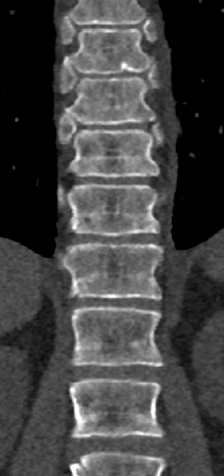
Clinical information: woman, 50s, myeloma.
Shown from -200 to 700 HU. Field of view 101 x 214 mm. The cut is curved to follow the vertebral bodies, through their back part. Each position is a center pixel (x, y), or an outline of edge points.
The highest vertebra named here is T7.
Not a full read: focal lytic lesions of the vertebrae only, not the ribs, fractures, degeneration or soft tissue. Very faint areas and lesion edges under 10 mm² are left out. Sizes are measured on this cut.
Coronal CT reformat of the spine, standard (polyenergetic) image; low-dose technique without contrast.
The image shows T7 to L3.
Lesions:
- Focal lytic lesion, 12 x 9 mm, at center (110, 417).
- Focal lytic lesion, 6 x 3 mm, at center (142, 405).